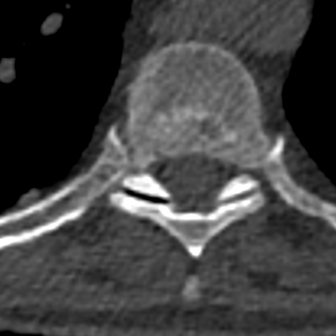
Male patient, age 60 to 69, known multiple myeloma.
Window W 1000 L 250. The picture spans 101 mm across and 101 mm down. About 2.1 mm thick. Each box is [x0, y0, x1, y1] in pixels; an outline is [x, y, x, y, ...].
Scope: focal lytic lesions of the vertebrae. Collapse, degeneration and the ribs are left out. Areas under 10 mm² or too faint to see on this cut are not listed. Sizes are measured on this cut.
Spine CT, axial close-up, conventional reconstruction; non-contrast, dual-layer spectral CT.
The slice lies in the thoracic spine.
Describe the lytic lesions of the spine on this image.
Focal lytic lesion, 6 x 5 mm, in 2 parts (size of the first), [199, 119, 217, 137] and [225, 109, 243, 127].
Total: one focal lytic lesion.